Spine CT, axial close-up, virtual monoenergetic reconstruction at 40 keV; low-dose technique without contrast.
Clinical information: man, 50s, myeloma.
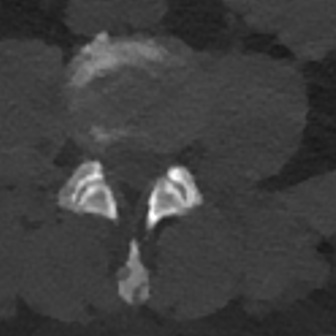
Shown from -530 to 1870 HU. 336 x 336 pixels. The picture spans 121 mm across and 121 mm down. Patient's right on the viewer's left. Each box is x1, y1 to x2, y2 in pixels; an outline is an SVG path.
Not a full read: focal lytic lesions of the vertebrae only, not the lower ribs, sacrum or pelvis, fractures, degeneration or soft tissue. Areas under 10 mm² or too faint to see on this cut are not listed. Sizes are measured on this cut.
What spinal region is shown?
Region: lumbar spine.
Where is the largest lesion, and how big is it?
No lytic lesion was outlined on this cut.